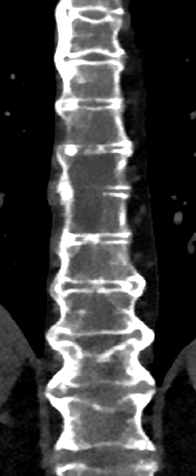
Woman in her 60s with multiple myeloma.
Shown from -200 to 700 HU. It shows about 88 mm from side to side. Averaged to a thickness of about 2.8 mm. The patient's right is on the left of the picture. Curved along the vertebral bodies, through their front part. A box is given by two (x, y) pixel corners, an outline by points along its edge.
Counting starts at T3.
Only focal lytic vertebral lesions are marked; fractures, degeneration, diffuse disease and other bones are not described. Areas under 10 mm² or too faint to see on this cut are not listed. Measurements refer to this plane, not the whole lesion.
Spine CT, coronal reformat, monoenergetic 40 keV image; low-dose, no contrast.
The image shows T3 to L1.
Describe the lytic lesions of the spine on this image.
Focal lytic lesion, partly visible, at (104, 0)-(117, 8). Focal lytic lesion, 2.0 x 1.2 cm, at (71, 23)-(112, 50). 2.4 x 1.5 cm focal lytic lesion, seen as 2 separate areas, of which the first was measured, outline (107, 153) (116, 154) (115, 181) (112, 184) (75, 186) (71, 183) (67, 171) (75, 155) and (71, 197)-(104, 232). Focal lytic lesion, 2.0 x 1.4 cm, at (69, 245)-(110, 276). Focal lytic lesion, 2.3 x 1.5 cm, at (71, 294)-(120, 328).
Total: five focal lytic lesions.